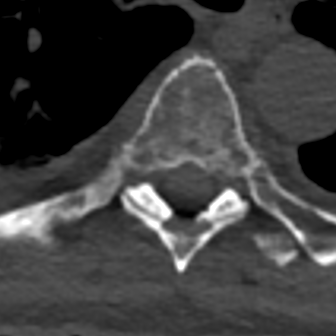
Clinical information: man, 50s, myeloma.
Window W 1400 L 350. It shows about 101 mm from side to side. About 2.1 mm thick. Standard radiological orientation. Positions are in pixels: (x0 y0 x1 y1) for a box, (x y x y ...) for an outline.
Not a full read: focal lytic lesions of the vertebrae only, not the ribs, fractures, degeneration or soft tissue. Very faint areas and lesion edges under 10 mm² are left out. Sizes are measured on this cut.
Transverse CT image centered on the spine, standard (polyenergetic) image; non-contrast, dual-layer spectral CT.
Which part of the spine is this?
Thoracic spine.
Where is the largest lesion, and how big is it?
Focal lytic lesion, 25 mm, seen as 4 separate areas, of which the first was measured, outline (189 69 197 72 201 78 214 79 227 99 219 106 200 113 197 125 182 125 176 134 154 131 152 119 156 111 164 108 162 96 166 88), outline (215 113 222 113 234 122 234 135 228 144 222 142 222 131 228 124 223 119 214 118), (184 139 199 153) and (232 151 243 163); mean about 90 HU.
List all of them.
- Focal lytic lesion, 5 mm, at (137 151 151 163).
- Focal lytic lesion, 25 mm, seen as 4 separate areas, of which the first was measured, outline (189 69 197 72 201 78 214 79 227 99 219 106 200 113 197 125 182 125 176 134 154 131 152 119 156 111 164 108 162 96 166 88), outline (215 113 222 113 234 122 234 135 228 144 222 142 222 131 228 124 223 119 214 118), (184 139 199 153) and (232 151 243 163); mean about 90 HU.